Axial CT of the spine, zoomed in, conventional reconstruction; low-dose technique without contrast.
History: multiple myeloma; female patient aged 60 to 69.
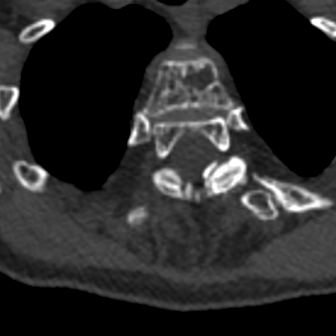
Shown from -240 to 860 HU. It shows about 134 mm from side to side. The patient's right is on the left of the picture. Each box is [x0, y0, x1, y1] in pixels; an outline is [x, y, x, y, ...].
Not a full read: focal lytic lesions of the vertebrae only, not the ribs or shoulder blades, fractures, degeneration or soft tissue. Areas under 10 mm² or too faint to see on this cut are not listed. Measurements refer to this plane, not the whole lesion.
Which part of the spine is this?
Region: thoracic spine.
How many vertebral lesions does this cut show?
Three focal lytic lesions.
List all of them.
1.2 x 0.6 cm focal lytic lesion, in 2 parts (size of the first), [154, 78, 174, 101] and [168, 95, 179, 104].
1.4 x 0.8 cm focal lytic lesion, at [181, 67, 214, 91].
0.7 x 0.4 cm focal lytic lesion, at [161, 129, 174, 143].